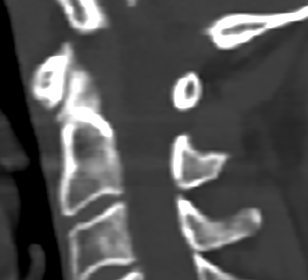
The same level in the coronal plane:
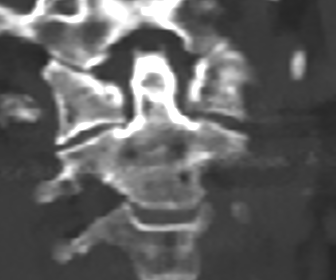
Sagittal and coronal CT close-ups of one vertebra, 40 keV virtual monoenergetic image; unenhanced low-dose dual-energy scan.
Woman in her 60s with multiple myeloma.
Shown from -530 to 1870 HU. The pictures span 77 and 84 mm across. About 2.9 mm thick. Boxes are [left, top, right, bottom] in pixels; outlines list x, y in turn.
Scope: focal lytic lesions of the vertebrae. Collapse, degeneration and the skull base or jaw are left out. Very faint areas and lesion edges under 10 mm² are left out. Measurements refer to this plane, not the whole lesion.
Cervical spine.
The pictures are centered on C2. Also in view: C1, C3 and C4.
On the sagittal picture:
- Osteolytic lesion, 5 x 4 mm, at [73, 136, 91, 157].
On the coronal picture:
Osteolytic lesion, 5 x 5 mm, at [169, 138, 187, 158].
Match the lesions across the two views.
The lesion at [73, 136, 91, 157] (sagittal) is the one at [169, 138, 187, 158] (coronal): 5 mm front to back, 5 mm side to side, 5 mm tall.